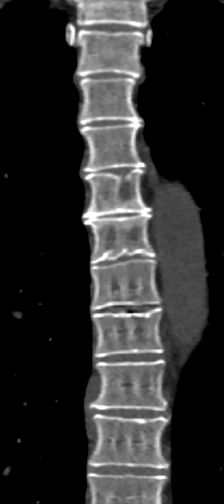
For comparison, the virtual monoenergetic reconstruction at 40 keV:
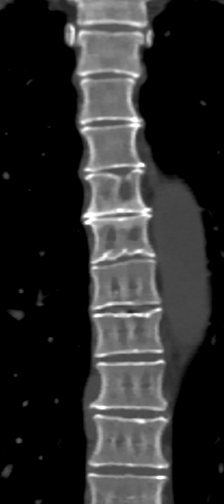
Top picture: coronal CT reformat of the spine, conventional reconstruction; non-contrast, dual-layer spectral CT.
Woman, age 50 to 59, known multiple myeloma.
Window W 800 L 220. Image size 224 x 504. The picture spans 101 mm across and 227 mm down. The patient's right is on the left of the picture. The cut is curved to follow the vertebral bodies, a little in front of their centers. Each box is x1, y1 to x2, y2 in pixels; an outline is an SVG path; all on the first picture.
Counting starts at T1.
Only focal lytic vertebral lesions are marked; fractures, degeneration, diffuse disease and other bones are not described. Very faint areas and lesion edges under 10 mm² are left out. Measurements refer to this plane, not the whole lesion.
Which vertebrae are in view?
The image shows T1 to T11.
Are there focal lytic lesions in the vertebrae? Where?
9 x 7 mm lytic lesion, at x1=118 y1=180 x2=132 y2=199.
10 x 5 mm lytic lesion, at x1=105 y1=227 x2=115 y2=248.
7 x 5 mm lytic lesion, at x1=127 y1=226 x2=139 y2=240.
6 x 2 mm lytic lesion, at x1=112 y1=278 x2=117 y2=290.
4 x 3 mm lytic lesion, at x1=129 y1=281 x2=135 y2=288.
10 x 4 mm lytic lesion, at x1=118 y1=321 x2=126 y2=342.
9 x 4 mm lytic lesion, at x1=136 y1=318 x2=145 y2=336.
7 x 4 mm lytic lesion, at x1=123 y1=374 x2=132 y2=389.
8 x 5 mm lytic lesion, at x1=140 y1=372 x2=150 y2=387.
6 x 4 mm lytic lesion, at x1=116 y1=436 x2=124 y2=446.